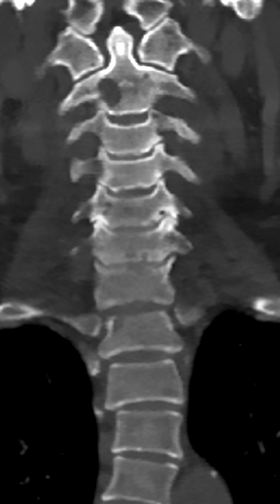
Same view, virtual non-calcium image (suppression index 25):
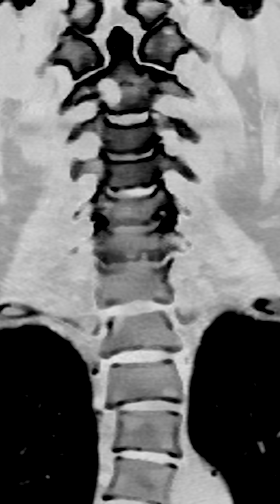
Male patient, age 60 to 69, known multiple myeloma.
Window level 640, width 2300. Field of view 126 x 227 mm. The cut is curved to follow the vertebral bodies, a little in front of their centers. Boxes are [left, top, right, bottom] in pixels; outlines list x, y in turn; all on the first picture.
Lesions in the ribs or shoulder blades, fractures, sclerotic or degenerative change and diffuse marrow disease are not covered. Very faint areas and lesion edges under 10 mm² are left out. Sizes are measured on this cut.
First image: coronal reconstruction of a spine CT, virtual monoenergetic reconstruction at 40 keV; low-dose technique without contrast.
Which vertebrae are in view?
Vertebrae in view: C1 to T4.
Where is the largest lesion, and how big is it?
Focal lytic lesion, 13 x 9 mm, outline [105, 78, 109, 78, 116, 82, 121, 90, 119, 101, 112, 106, 107, 104, 105, 98, 98, 90, 99, 82].
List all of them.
Focal lytic lesion, 13 x 9 mm, outline [105, 78, 109, 78, 116, 82, 121, 90, 119, 101, 112, 106, 107, 104, 105, 98, 98, 90, 99, 82].
Focal lytic lesion, 5 x 4 mm, at [113, 319, 121, 328].